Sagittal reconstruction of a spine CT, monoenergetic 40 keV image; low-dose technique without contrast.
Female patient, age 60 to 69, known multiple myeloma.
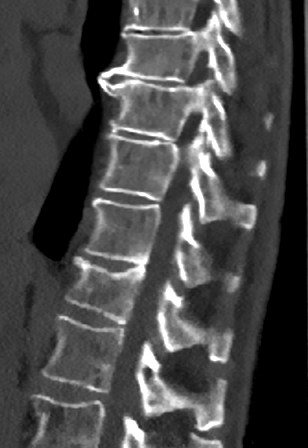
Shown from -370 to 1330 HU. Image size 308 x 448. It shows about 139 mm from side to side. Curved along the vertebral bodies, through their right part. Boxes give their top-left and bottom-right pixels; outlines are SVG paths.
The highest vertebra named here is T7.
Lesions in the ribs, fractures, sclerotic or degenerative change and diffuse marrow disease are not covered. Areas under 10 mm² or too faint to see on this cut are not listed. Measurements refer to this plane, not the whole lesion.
Vertebrae in view: T7 to L2.
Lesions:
- 0.4 x 0.3 cm lytic lesion, at x1=162 y1=92 x2=169 y2=100.
- 1.3 x 0.8 cm lytic lesion, at x1=46 y1=407 x2=64 y2=433.